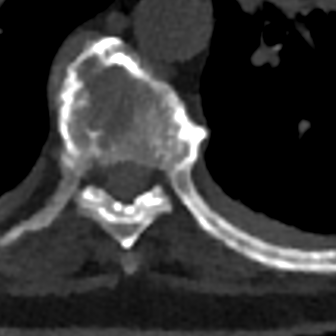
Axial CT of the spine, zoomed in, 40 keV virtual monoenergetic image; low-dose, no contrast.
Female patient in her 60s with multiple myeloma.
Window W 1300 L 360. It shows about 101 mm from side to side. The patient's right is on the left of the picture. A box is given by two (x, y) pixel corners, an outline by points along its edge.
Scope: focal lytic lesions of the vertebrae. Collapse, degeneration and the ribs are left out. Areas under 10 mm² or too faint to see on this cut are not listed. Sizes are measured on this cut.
Region: thoracic spine.
Levels in the slice: T7 and T8.
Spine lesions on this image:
Focal osteolytic lesion, 24 mm, outline (87, 60) (95, 62) (92, 67) (94, 75) (119, 66) (135, 82) (133, 92) (139, 101) (125, 131) (109, 134) (101, 120) (93, 128) (90, 127) (89, 92) (83, 72).
Total: one focal osteolytic lesion.